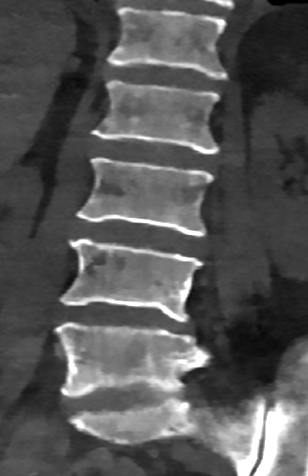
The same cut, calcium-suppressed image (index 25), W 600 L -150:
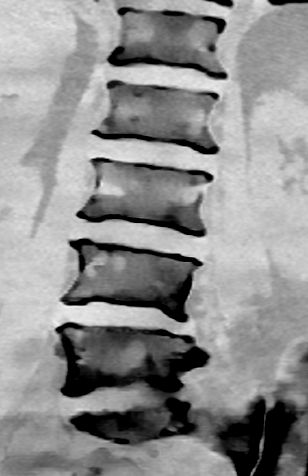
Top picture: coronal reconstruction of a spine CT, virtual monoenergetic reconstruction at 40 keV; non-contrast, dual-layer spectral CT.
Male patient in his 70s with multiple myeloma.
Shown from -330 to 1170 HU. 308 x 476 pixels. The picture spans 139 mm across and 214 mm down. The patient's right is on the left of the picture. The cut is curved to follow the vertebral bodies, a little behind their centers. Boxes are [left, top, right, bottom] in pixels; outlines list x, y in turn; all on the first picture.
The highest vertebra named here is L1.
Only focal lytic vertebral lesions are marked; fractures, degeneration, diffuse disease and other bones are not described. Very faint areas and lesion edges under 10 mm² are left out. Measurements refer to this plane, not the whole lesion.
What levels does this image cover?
Levels shown: L1 to L5.
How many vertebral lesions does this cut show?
Three lytic lesions.
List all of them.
Lytic lesion, 13 by 7 mm, at [187, 32, 206, 54].
Lytic lesion, 13 by 7 mm, at [96, 179, 125, 196].
Lytic lesion, 13 by 7 mm, at [85, 252, 106, 277].